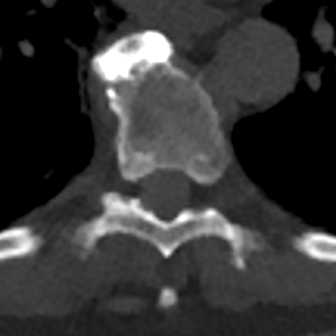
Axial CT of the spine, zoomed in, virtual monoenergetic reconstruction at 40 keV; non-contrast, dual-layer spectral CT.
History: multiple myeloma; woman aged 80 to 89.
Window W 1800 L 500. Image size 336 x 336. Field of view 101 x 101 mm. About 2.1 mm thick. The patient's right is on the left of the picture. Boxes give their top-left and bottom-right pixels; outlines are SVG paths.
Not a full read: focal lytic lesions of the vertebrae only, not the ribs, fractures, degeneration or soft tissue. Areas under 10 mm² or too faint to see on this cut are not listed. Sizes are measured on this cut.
Region: thoracic spine.
Vertebra: x1=78 y1=31 x2=253 y2=266.
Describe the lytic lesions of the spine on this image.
No focal lytic lesion is marked on this image.